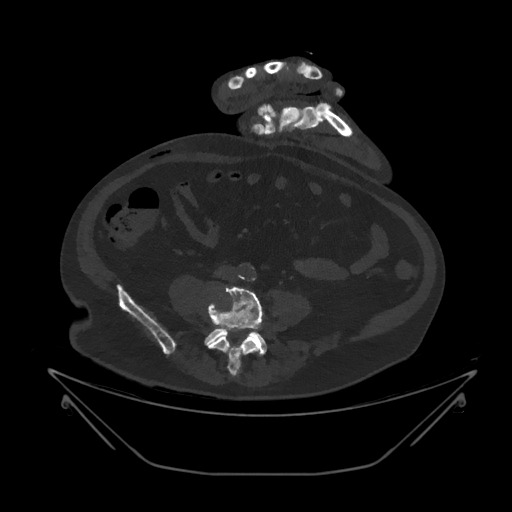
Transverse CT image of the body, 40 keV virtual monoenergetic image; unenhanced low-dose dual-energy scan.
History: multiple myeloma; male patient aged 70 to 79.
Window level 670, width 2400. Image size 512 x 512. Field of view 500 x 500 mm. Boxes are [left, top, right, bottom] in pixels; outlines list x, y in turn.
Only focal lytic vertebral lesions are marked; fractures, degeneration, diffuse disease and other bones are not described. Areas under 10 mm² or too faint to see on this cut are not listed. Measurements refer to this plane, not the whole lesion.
Region: lumbar spine.
The vertebra's cross-section is at [208, 287, 261, 374].
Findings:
20 x 10 mm osteolytic lesion, seen as 3 separate areas, of which the first was measured, [222, 291, 232, 310], [234, 292, 240, 301] and [250, 308, 257, 314].
Total: one osteolytic lesion.